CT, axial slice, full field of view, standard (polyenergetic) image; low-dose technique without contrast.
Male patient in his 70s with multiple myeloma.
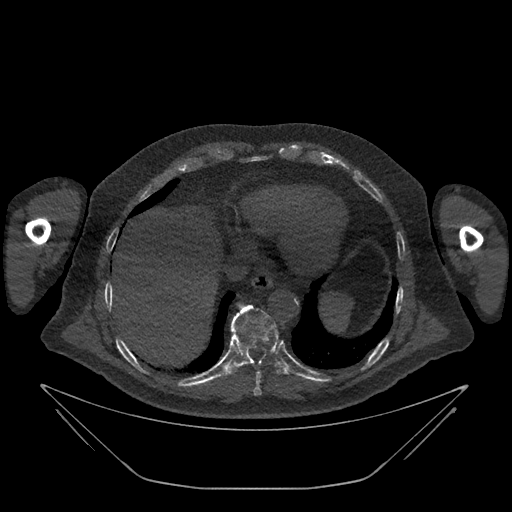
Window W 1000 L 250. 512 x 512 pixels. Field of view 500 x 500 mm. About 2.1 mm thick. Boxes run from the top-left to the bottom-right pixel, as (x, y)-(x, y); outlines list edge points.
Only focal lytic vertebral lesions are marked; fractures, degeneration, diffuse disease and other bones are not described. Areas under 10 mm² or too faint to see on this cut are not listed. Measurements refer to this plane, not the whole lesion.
The slice lies in the thoracic spine.
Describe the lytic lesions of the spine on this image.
[{"label": "focal osteolytic lesion", "size": "14 by 8 mm", "location": "(236, 314)-(245, 325)"},
{"label": "focal osteolytic lesion", "size": "15 by 10 mm", "location": "(237, 332)-(249, 343)"},
{"label": "focal osteolytic lesion", "size": "12 by 5 mm", "location": "(248, 310)-(260, 314)"},
{"label": "focal osteolytic lesion", "size": "31 by 19 mm", "location": "in 2 parts (size of the first), (256, 330)-(275, 360) and (265, 319)-(272, 327)"}]